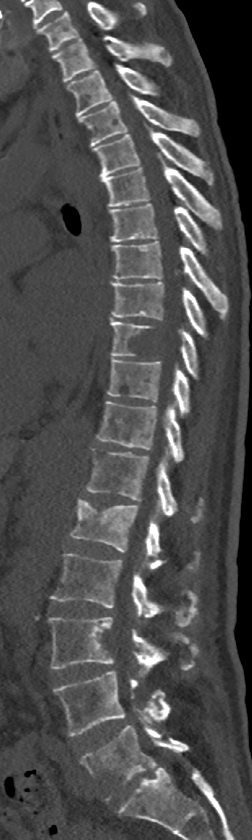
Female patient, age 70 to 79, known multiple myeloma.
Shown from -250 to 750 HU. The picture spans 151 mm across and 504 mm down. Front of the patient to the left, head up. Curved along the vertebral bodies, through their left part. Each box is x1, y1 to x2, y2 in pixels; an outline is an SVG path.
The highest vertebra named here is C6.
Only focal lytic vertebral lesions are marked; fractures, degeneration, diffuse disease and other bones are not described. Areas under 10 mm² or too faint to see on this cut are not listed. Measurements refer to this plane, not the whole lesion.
Spine CT, sagittal reformat, conventional image; non-contrast, dual-layer spectral CT.
The image shows C6 to L5.
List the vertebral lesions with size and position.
| Label | Size on this cut | Position |
|---|---|---|
| focal osteolytic lesion | 1.0 x 0.6 cm | x1=80 y1=94 x2=90 y2=109 |
| focal osteolytic lesion | 0.7 x 0.5 cm | x1=93 y1=127 x2=103 y2=134 |
| focal osteolytic lesion | 0.5 x 0.4 cm | x1=116 y1=183 x2=123 y2=190 |
| focal osteolytic lesion | 3.0 x 1.4 cm | outline M157 325L173 326V332L168 335V340L166 342L153 344L148 347L147 352L142 354H136L127 346L128 338L138 335L141 331L153 328Z |
| focal osteolytic lesion | 0.7 x 0.6 cm | x1=119 y1=384 x2=128 y2=395 |
| focal osteolytic lesion | 1.4 x 0.6 cm | x1=109 y1=413 x2=118 y2=436 |
| focal osteolytic lesion | 0.6 x 0.3 cm | x1=96 y1=452 x2=105 y2=457 |
| focal osteolytic lesion | 0.5 x 0.3 cm | x1=80 y1=520 x2=86 y2=526 |
| focal osteolytic lesion | 0.8 x 0.6 cm | x1=72 y1=709 x2=81 y2=721 |
| focal osteolytic lesion | 1.7 x 0.6 cm | x1=96 y1=770 x2=123 y2=779 |
| focal osteolytic lesion | 0.7 x 0.5 cm | x1=115 y1=751 x2=125 y2=758 |